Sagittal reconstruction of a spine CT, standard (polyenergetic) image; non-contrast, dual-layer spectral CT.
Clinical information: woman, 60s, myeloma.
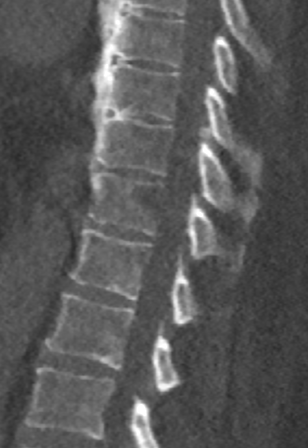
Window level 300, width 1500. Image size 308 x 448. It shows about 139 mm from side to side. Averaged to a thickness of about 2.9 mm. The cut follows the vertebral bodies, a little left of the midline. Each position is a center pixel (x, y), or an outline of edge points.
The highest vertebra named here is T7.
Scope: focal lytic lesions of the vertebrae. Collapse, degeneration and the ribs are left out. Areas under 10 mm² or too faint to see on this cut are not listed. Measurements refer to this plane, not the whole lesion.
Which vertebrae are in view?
Levels shown: T7 to L2.
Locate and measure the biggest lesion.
18 mm focal osteolytic lesion, at center (151, 198); about 20 HU inside.
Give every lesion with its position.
- 18 mm focal osteolytic lesion, at center (151, 198); about 20 HU inside.
- 8 mm focal osteolytic lesion, at center (50, 380); about 70 HU inside.